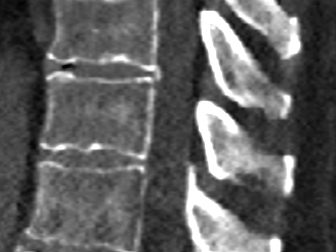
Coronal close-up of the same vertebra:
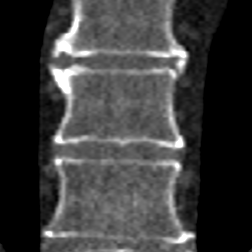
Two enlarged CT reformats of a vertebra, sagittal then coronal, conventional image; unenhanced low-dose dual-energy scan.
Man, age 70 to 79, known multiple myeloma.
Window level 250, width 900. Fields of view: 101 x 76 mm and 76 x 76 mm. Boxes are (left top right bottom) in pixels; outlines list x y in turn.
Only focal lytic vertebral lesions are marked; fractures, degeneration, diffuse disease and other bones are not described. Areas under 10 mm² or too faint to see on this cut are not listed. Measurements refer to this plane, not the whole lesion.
The pictures show the thoracic spine.
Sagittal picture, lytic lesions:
No lytic lesion was outlined on this cut.
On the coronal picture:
No lytic lesion is recorded on this cut.